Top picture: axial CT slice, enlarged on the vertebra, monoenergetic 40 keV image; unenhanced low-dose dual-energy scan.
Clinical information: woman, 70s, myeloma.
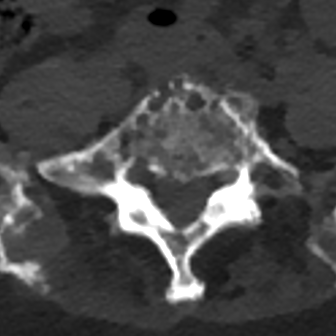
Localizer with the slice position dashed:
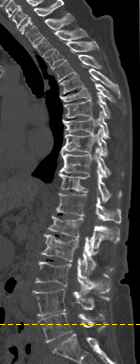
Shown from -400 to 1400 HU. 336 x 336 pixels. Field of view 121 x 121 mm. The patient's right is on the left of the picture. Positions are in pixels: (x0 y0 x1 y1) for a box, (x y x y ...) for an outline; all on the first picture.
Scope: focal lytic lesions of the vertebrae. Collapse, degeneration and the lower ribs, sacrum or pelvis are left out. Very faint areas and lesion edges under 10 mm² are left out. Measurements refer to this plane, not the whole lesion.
Level: L5.
Recorded lesions:
| Finding | Size | Location |
|---|---|---|
| osteolytic lesion | 10 x 4 mm | (120 133 132 159) |
| osteolytic lesion | 10 x 5 mm | seen as 2 separate areas, of which the first was measured, outline (163 85 167 86 173 95 163 103 160 109 151 110 148 107 150 101 161 92) and (185 92 206 110) |
| osteolytic lesion | 6 x 4 mm | (188 154 202 169) |
| osteolytic lesion | 11 x 7 mm | (253 165 281 189) |